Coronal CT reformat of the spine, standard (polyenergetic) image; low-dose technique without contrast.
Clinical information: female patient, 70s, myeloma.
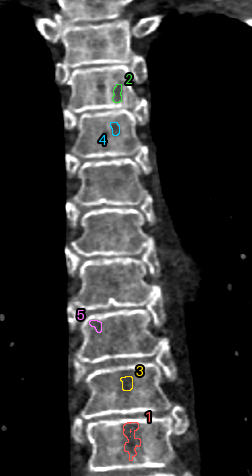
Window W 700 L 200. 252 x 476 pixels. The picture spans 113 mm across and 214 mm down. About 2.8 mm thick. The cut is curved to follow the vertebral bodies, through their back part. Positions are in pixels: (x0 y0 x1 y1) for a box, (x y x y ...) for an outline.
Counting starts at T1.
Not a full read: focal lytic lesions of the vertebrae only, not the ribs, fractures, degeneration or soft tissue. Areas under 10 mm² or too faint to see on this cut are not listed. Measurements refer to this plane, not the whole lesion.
Levels shown: T1 to T10.
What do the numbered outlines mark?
1. 17 x 7 mm focal osteolytic lesion, outline (128 423 137 424 137 427 133 430 133 438 139 440 139 444 136 444 133 448 135 453 131 456 131 459 129 451 125 449 125 445 129 442 129 439 124 433 124 426).
2. 8 x 3 mm focal osteolytic lesion, at (113 85 120 101).
3. 6 x 5 mm focal osteolytic lesion, at (121 377 131 389).
4. 6 x 3 mm focal osteolytic lesion, at (111 123 118 134).
5. 6 x 3 mm focal osteolytic lesion, at (90 321 100 331).